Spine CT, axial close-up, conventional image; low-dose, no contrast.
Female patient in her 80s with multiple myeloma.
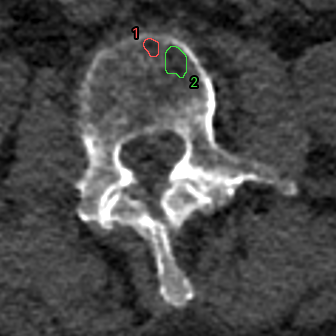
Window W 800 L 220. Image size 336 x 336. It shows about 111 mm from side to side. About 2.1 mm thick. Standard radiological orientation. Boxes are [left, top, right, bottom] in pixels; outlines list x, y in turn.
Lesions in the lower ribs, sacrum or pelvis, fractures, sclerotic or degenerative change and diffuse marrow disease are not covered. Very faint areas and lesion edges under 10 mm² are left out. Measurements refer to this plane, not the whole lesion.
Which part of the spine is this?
Region: lumbar spine.
Levels in the slice: L2 and L3.
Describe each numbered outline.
1. 6 mm focal lytic lesion, at [144, 39, 157, 55].
2. 10 mm focal lytic lesion, at [166, 47, 185, 76]; about -10 HU inside.